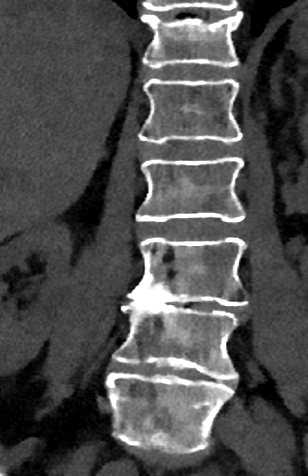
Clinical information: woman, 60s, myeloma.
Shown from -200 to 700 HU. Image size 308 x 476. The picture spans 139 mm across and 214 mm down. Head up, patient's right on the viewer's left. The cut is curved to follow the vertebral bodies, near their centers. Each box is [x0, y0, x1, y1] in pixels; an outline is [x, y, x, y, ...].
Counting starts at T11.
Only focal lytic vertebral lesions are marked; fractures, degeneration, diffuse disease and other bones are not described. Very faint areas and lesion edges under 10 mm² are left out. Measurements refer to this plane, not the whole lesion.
Spine CT, coronal reformat, virtual monoenergetic reconstruction at 40 keV; low-dose, no contrast.
Levels shown: T11 to L5.
Levels:
T11: [143, 0, 236, 10]
T12: [142, 13, 241, 67]
L1: [138, 79, 241, 142]
L2: [136, 158, 243, 220]
L3: [129, 238, 247, 304]
L4: [114, 301, 236, 377]
L5: [107, 374, 232, 451]
Spine lesions on this image:
| Label | Size on this cut | Position |
|---|---|---|
| focal lytic lesion | 1.0 x 0.7 cm | [213, 110, 227, 130] |
| focal lytic lesion | 0.9 x 0.6 cm | [163, 246, 175, 263] |
| focal lytic lesion | 0.6 x 0.5 cm | [165, 269, 177, 279] |
| focal lytic lesion | 0.5 x 0.3 cm | [154, 318, 160, 328] |
| focal lytic lesion | 0.4 x 0.3 cm | [129, 385, 136, 393] |